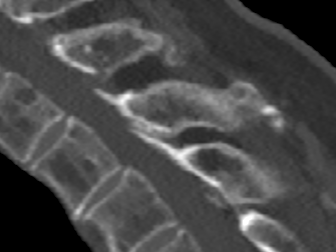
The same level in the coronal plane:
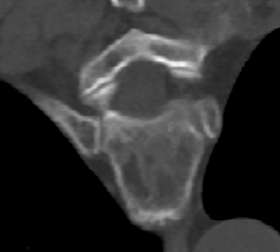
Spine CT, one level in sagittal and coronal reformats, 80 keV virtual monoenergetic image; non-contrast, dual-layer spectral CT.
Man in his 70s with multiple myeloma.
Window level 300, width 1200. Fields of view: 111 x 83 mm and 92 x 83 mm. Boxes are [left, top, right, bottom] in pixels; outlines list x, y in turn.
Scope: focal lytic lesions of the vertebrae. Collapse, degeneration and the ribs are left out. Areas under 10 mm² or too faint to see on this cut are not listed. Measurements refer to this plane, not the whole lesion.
The pictures show the thoracic spine.
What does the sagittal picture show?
[{"label": "lytic lesion", "size": "0.7 x 0.4 cm", "location": "seen as 2 separate areas, of which the first was measured, [14, 118, 34, 133] and [0, 118, 19, 143]"},
{"label": "lytic lesion", "size": "0.7 x 0.5 cm", "location": "[15, 89, 34, 104]"},
{"label": "lytic lesion", "size": "1.6 x 0.8 cm", "location": "outline [59, 152, 66, 156, 78, 171, 79, 176, 87, 182, 84, 191, 56, 180, 50, 168, 50, 161]"},
{"label": "lytic lesion", "size": "0.5 x 0.3 cm", "location": "[82, 160, 93, 171]"},
{"label": "lytic lesion", "size": "1.6 x 1.0 cm", "location": "outline [146, 196, 149, 197, 150, 204, 161, 211, 164, 218, 152, 229, 141, 234, 137, 240, 130, 242, 120, 233, 135, 231, 127, 221, 133, 215, 142, 216, 147, 211]"},
{"label": "lytic lesion", "size": "1.5 x 0.7 cm", "location": "outline [210, 149, 216, 150, 227, 159, 237, 161, 241, 167, 230, 170, 205, 168, 199, 161, 198, 154]"}]
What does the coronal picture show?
[{"label": "lytic lesion", "size": "1.5 x 0.7 cm", "location": "outline [132, 155, 135, 157, 138, 174, 149, 193, 146, 198, 138, 198, 133, 188, 124, 183, 124, 172, 121, 168]"},
{"label": "lytic lesion", "size": "0.8 x 0.6 cm", "location": "seen as 2 separate areas, of which the first was measured, outline [160, 176, 169, 176, 176, 184, 176, 192, 172, 198, 159, 197, 157, 182] and outline [182, 143, 191, 150, 191, 162, 185, 167, 177, 164, 177, 148]"}]
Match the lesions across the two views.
The lesion at [50, 152, 87, 191] (sagittal) is the one at [121, 155, 149, 198] (coronal).